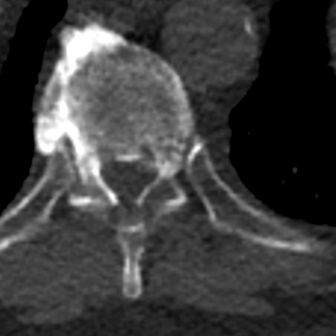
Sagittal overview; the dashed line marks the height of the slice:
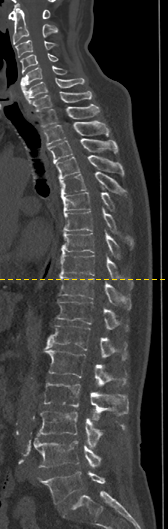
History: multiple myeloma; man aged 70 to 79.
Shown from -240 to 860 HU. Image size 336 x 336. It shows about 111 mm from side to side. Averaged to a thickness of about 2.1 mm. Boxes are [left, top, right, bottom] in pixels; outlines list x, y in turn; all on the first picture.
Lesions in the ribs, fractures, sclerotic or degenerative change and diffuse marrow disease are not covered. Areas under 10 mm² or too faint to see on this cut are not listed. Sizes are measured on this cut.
Top picture: transverse CT image centered on the spine, conventional reconstruction; non-contrast, dual-layer spectral CT.
Levels in the slice: T9 and T10.
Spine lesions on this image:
Focal osteolytic lesion, 8 by 5 mm, at [150, 185, 173, 199].